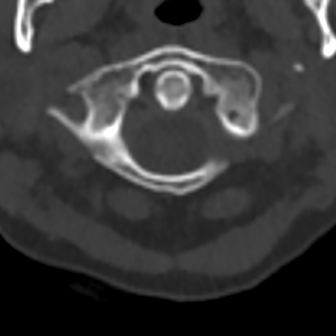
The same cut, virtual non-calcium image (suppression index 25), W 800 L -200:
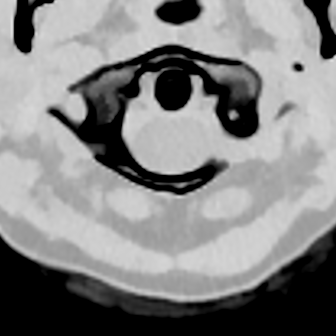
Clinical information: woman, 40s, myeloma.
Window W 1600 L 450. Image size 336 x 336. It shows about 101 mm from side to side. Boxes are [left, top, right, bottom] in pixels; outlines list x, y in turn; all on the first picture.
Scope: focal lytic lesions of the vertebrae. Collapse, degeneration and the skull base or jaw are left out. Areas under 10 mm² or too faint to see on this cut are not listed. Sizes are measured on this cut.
First image: transverse CT image centered on the spine, standard (polyenergetic) image; low-dose, no contrast.
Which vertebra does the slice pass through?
The slice cuts parts of C1 and C2.
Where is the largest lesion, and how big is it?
No focal lytic lesion is marked on this image.